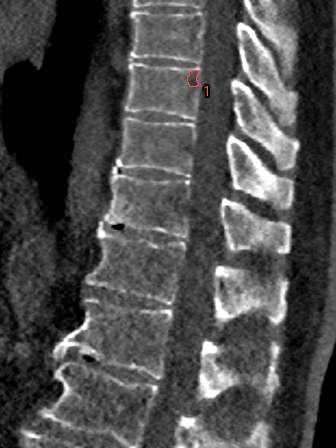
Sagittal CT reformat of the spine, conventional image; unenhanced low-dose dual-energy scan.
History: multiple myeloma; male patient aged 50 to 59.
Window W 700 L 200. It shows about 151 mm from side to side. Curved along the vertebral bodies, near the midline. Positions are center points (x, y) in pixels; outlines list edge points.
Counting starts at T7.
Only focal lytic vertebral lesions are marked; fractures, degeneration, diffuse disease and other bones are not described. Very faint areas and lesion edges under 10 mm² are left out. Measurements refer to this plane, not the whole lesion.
Vertebrae in view: T7 to L3.
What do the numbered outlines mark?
1. Lytic lesion, 7 by 4 mm, at center (192, 78).